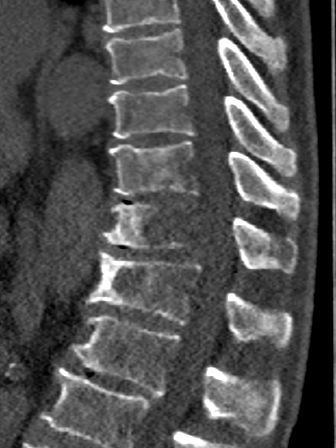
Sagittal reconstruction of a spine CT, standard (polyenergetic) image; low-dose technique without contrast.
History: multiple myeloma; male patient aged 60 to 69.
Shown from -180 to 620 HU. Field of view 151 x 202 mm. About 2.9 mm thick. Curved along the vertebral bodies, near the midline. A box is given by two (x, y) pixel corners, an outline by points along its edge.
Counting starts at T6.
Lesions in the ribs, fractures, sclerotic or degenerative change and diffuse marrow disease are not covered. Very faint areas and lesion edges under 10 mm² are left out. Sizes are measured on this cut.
Levels shown: T6 to L2.
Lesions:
27 x 19 mm focal osteolytic lesion, outline (162, 205) (190, 205) (195, 210) (193, 238) (190, 244) (164, 240) (160, 244) (151, 246) (147, 242) (142, 235) (144, 222). 16 x 11 mm focal osteolytic lesion, at (116, 267)-(145, 292). Focal osteolytic lesion, 8 x 7 mm, at (114, 344)-(130, 361).
Total: three focal osteolytic lesions. The largest measures 27 x 19 mm.